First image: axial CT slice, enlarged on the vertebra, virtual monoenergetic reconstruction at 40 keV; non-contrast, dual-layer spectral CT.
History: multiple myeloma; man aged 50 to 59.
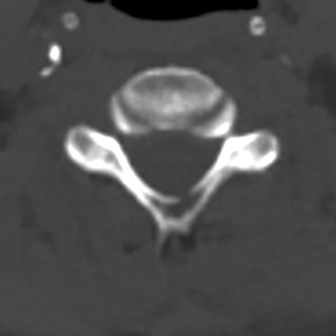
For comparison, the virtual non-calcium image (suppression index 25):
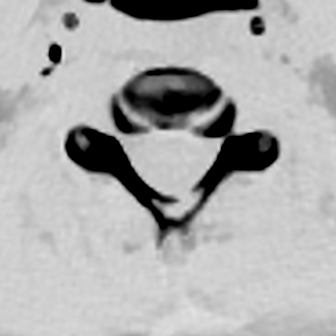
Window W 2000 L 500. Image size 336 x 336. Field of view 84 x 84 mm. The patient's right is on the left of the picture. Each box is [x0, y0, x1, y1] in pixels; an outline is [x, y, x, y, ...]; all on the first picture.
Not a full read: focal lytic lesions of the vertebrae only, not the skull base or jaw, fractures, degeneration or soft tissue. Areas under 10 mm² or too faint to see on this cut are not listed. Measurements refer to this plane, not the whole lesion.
The slice lies in the cervical spine.
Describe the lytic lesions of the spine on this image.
No focal lytic lesion is marked on this image.